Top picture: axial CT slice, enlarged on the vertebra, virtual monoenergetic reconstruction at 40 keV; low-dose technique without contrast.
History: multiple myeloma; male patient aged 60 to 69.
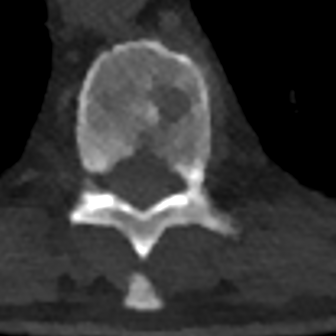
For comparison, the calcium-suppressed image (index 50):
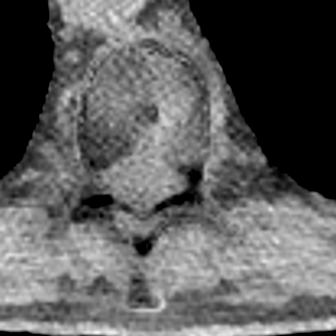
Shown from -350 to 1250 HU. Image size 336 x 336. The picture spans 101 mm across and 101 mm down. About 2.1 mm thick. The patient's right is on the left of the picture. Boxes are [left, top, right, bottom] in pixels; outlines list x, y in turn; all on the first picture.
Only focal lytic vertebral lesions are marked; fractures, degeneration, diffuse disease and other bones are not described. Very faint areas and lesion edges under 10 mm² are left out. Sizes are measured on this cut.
Thoracic spine.
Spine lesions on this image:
- Focal osteolytic lesion, 14 x 12 mm, at [149, 84, 190, 128].